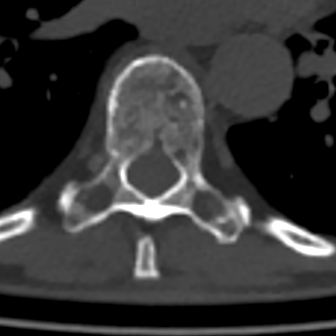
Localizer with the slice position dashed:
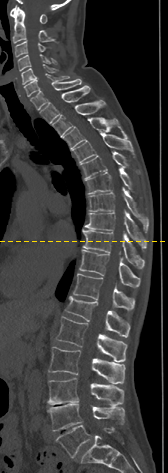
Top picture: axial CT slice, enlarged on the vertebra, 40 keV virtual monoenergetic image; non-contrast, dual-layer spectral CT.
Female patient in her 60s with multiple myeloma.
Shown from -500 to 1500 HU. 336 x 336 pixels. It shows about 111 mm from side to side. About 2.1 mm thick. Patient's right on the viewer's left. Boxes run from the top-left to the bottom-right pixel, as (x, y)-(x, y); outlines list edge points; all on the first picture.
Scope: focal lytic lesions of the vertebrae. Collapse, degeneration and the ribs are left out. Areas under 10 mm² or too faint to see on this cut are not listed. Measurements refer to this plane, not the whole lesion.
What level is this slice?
Levels in the slice: T8 and T9.
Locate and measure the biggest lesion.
Lytic lesion, 16 mm, seen as 4 separate areas, of which the first was measured, outline (172, 71) (176, 73) (175, 86) (172, 89) (158, 89) (155, 93) (155, 100) (147, 105) (145, 105) (145, 100) (154, 96) (151, 89) (137, 89) (133, 92) (130, 90) (141, 78) (154, 78) (158, 84) (163, 84), outline (136, 118) (138, 120) (135, 126) (144, 136) (143, 139) (136, 136) (119, 139) (118, 130) (125, 128), (166, 90)-(190, 104) and (127, 105)-(138, 115).